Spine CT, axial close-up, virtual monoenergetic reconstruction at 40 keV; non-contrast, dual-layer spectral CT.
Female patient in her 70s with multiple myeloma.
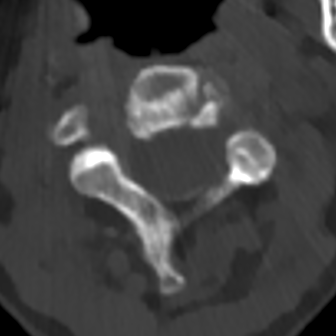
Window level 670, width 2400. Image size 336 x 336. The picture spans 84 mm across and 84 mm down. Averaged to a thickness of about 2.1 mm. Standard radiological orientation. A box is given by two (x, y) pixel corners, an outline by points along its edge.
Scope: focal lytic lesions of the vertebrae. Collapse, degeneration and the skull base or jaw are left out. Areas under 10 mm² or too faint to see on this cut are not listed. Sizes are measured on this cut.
The slice cuts parts of C2 and C3.
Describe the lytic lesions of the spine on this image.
No focal lytic lesion is marked on this image.